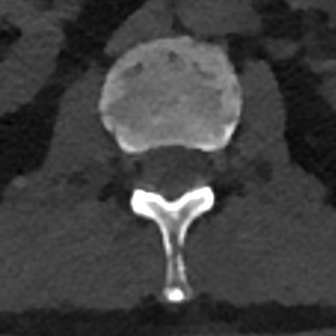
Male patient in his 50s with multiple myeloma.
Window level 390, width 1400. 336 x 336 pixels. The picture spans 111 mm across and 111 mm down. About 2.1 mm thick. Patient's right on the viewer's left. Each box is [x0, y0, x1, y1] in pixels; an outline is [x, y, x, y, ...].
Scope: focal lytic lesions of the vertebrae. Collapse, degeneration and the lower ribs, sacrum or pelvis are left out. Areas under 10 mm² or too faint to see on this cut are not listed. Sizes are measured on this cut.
Axial CT slice, enlarged on the vertebra, monoenergetic 40 keV image; low-dose technique without contrast.
The slice lies in the lumbar spine.
The vertebra's cross-section is at [98, 36, 242, 301].
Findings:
[{"label": "focal osteolytic lesion", "size": "0.6 x 0.3 cm", "location": "[128, 63, 141, 76]"}]